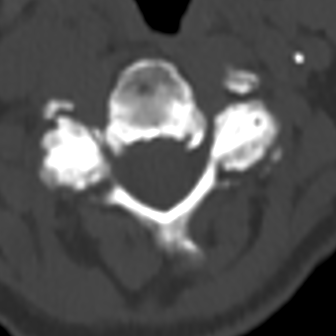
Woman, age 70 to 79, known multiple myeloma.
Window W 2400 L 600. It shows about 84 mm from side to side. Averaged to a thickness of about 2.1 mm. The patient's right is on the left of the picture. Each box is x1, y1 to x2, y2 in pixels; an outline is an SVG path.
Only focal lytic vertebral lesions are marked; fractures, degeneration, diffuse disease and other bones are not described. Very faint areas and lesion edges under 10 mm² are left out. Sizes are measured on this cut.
Axial CT of the spine, zoomed in, monoenergetic 40 keV image; unenhanced low-dose dual-energy scan.
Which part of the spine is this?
Cervical spine.
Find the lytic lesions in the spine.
No lytic lesion is recorded on this cut.